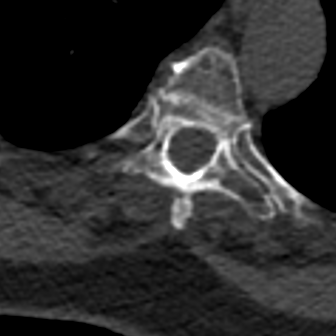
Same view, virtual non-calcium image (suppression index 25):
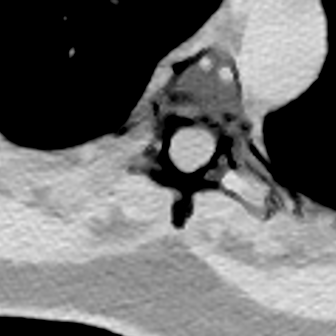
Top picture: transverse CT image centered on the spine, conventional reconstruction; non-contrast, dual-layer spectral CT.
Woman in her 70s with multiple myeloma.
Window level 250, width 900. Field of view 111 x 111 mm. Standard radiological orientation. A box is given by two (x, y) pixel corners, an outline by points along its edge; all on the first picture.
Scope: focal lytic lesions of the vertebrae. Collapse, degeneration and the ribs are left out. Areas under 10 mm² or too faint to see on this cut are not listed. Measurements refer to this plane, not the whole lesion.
Region: thoracic spine.
The slice cuts parts of T4 and T5.
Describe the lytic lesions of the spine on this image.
5 by 4 mm focal lytic lesion, at (199, 57)-(210, 69). 5 by 4 mm focal lytic lesion, at (219, 66)-(232, 78).
Summary: two focal lytic lesions.